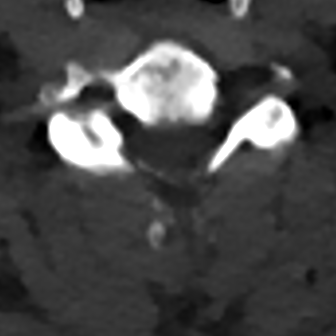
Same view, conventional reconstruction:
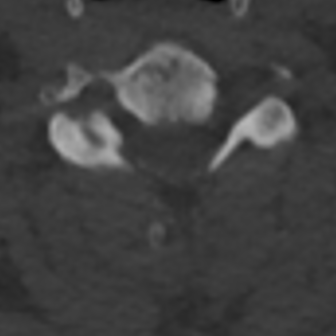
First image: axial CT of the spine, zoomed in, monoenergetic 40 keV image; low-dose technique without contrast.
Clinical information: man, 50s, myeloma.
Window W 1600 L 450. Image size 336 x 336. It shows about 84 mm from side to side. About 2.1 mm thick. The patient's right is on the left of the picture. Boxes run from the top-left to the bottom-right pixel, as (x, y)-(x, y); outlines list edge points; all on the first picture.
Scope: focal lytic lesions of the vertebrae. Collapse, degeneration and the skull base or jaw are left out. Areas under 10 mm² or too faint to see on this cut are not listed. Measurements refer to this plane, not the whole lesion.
Region: cervical spine.
The slice cuts parts of C4 and C5.
C4 lies at (41, 43)-(289, 237).
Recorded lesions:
No lytic lesion is recorded on this cut.